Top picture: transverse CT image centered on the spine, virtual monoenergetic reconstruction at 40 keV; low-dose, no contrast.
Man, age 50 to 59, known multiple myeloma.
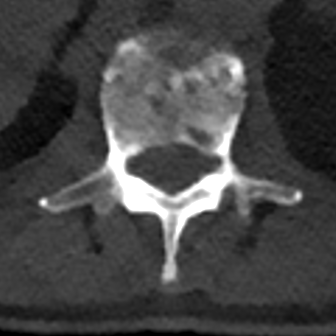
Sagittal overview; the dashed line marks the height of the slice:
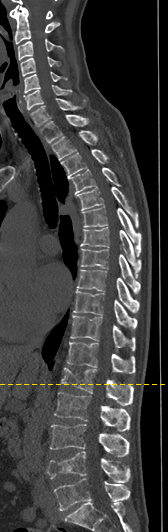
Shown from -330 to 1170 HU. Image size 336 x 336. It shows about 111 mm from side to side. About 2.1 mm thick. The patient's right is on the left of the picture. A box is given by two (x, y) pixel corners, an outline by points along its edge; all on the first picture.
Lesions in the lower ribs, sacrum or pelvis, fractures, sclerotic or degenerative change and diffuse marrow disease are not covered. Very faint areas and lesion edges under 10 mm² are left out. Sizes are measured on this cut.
This is L1.
The vertebra's cross-section is at (39, 41)-(301, 281).
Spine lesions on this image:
Focal osteolytic lesion, 9 by 5 mm, at (151, 95)-(166, 117).
Focal osteolytic lesion, 9 by 5 mm, at (187, 126)-(210, 146).